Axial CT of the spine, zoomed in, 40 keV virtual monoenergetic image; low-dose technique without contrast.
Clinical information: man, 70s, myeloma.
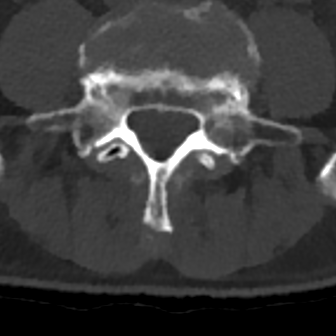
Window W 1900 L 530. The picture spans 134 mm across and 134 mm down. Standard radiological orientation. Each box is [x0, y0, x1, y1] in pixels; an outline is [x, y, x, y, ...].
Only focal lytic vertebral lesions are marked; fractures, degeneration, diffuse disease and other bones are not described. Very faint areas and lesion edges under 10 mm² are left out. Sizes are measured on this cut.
Lumbar spine.
The vertebra's cross-section is at [27, 71, 301, 230].
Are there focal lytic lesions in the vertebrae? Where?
No lytic lesion is recorded on this cut.